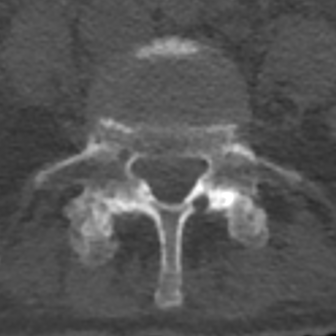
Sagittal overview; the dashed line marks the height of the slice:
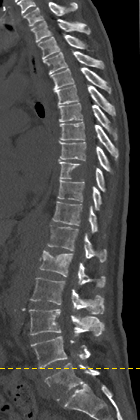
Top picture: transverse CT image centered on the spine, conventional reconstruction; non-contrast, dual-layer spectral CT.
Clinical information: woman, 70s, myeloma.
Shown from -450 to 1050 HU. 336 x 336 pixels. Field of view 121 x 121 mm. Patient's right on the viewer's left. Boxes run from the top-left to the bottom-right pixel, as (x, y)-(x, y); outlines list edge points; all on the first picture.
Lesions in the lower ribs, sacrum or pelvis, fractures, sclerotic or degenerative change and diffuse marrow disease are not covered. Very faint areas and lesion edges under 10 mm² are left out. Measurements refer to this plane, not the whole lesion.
The slice cuts parts of L4 and L5.
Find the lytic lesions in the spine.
[{"label": "focal osteolytic lesion", "size": "8 x 4 mm", "location": "(155, 138)-(173, 153)"}]